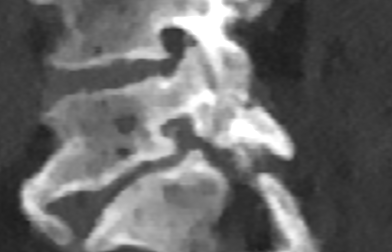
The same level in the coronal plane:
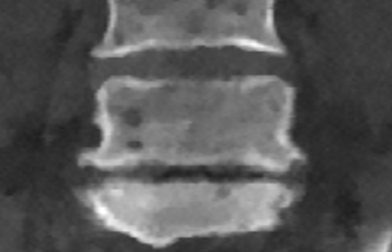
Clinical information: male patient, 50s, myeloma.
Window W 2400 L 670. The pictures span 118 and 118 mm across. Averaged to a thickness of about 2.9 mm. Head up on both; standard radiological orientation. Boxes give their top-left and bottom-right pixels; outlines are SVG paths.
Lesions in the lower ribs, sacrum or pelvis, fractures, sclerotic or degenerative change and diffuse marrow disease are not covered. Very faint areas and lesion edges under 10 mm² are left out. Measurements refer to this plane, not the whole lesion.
Sagittal and coronal CT close-ups of one vertebra, monoenergetic 40 keV image; unenhanced low-dose dual-energy scan.
Lumbar spine.
Centered on L5. Neighbors in view: L4.
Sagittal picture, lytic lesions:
Lytic lesion, 7 by 6 mm, at x1=115 y1=115 x2=136 y2=134.
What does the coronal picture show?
7 by 6 mm lytic lesion, at x1=121 y1=107 x2=142 y2=126.
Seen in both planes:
The lesion at x1=115 y1=115 x2=136 y2=134 (sagittal) is the one at x1=121 y1=107 x2=142 y2=126 (coronal): 6 mm front to back, 6 mm side to side, 6 mm tall.